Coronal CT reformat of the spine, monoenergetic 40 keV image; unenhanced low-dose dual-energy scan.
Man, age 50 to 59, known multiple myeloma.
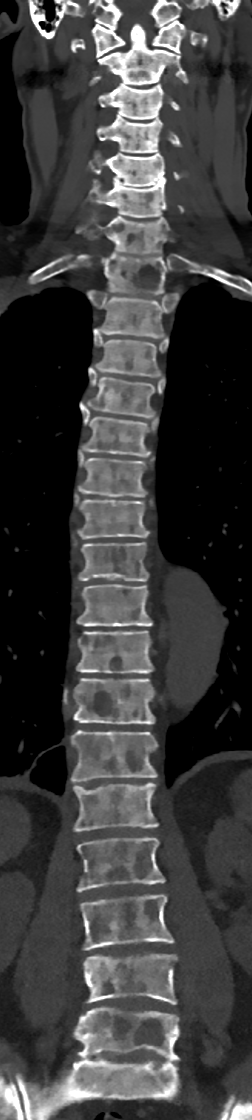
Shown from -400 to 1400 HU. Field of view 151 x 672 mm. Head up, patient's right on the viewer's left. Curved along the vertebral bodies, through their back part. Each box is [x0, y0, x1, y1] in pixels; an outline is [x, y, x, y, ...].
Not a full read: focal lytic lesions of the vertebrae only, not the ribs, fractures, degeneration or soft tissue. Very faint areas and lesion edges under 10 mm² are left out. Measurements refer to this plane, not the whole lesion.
Levels shown: C1 to L5.
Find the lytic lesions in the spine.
[{"label": "lytic lesion", "size": "5 x 3 mm", "location": "[93, 163, 100, 168]"},
{"label": "lytic lesion", "size": "5 x 4 mm", "location": "[145, 193, 152, 200]"},
{"label": "lytic lesion", "size": "7 x 4 mm", "location": "[115, 224, 124, 230]"},
{"label": "lytic lesion", "size": "17 x 14 mm", "location": "[134, 264, 159, 288]"},
{"label": "lytic lesion", "size": "4 x 4 mm", "location": "[126, 362, 132, 368]"},
{"label": "lytic lesion", "size": "7 x 4 mm", "location": "in 3 parts (size of the first), [99, 395, 105, 406], [121, 396, 128, 403] and [127, 388, 133, 396]"},
{"label": "lytic lesion", "size": "5 x 3 mm", "location": "[98, 442, 104, 447]"},
{"label": "lytic lesion", "size": "5 x 3 mm", "location": "[120, 478, 127, 484]"},
{"label": "lytic lesion", "size": "10 x 7 mm", "location": "[111, 548, 125, 562]"},
{"label": "lytic lesion", "size": "8 x 3 mm", "location": "[136, 562, 140, 574]"},
{"label": "lytic lesion", "size": "6 x 4 mm", "location": "[122, 589, 130, 595]"},
{"label": "lytic lesion", "size": "8 x 5 mm", "location": "[129, 609, 140, 619]"},
{"label": "lytic lesion", "size": "7 x 4 mm", "location": "[82, 634, 88, 644]"},
{"label": "lytic lesion", "size": "10 x 9 mm", "location": "[108, 656, 123, 670]"},
{"label": "lytic lesion", "size": "18 x 15 mm", "location": "[87, 690, 114, 716]"},
{"label": "lytic lesion", "size": "6 x 5 mm", "location": "[123, 689, 130, 696]"},
{"label": "lytic lesion", "size": "4 x 3 mm", "location": "[133, 710, 137, 716]"},
{"label": "lytic lesion", "size": "9 x 4 mm", "location": "[107, 757, 113, 770]"},
{"label": "lytic lesion", "size": "14 x 9 mm", "location": "[127, 751, 142, 771]"},
{"label": "lytic lesion", "size": "9 x 5 mm", "location": "[81, 846, 90, 859]"},
{"label": "lytic lesion", "size": "14 x 10 mm", "location": "[107, 865, 127, 881]"},
{"label": "lytic lesion", "size": "23 x 10 mm", "location": "[136, 842, 152, 878]"},
{"label": "lytic lesion", "size": "16 x 12 mm", "location": "[90, 915, 109, 941]"},
{"label": "lytic lesion", "size": "18 x 8 mm", "location": "[122, 902, 136, 932]"},
{"label": "lytic lesion", "size": "14 x 9 mm", "location": "[144, 899, 158, 920]"},
{"label": "lytic lesion", "size": "15 x 8 mm", "location": "in 2 parts (size of the first), [121, 981, 145, 994] and [101, 978, 113, 995]"},
{"label": "lytic lesion", "size": "16 x 12 mm", "location": "in 2 parts (size of the first), [113, 1016, 132, 1039] and [103, 1012, 110, 1024]"},
{"label": "lytic lesion", "size": "21 x 18 mm", "location": "[133, 1018, 164, 1048]"}]